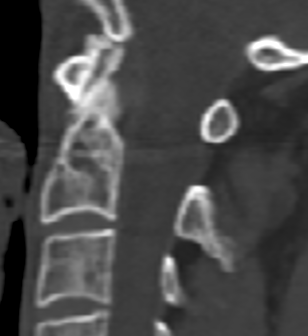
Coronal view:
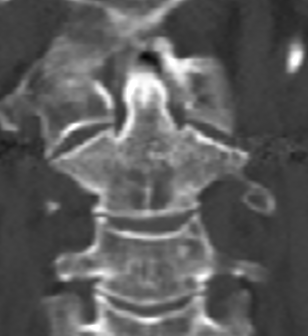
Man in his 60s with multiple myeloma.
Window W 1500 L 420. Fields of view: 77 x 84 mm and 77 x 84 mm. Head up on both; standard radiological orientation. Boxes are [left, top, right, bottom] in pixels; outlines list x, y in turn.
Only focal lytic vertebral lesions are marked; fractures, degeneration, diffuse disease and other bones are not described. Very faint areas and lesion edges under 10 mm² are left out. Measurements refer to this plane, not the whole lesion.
Two enlarged CT reformats of a vertebra, sagittal then coronal, conventional image; non-contrast, dual-layer spectral CT.
Cervical spine.
Centered on C2. Neighbors in view: C1, C3 and C4.
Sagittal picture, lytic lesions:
17 x 6 mm lytic lesion, outline [74, 143, 83, 144, 84, 155, 103, 174, 103, 188, 107, 194, 104, 205, 92, 199, 92, 190, 96, 185, 92, 175, 82, 168, 73, 167]; mean about 100 HU.
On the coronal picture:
- 10 x 5 mm lytic lesion, in 3 parts (size of the first), [150, 170, 168, 209], [127, 169, 143, 184] and [130, 191, 141, 208].
- Partly shown lytic lesion, at [162, 314, 189, 335].